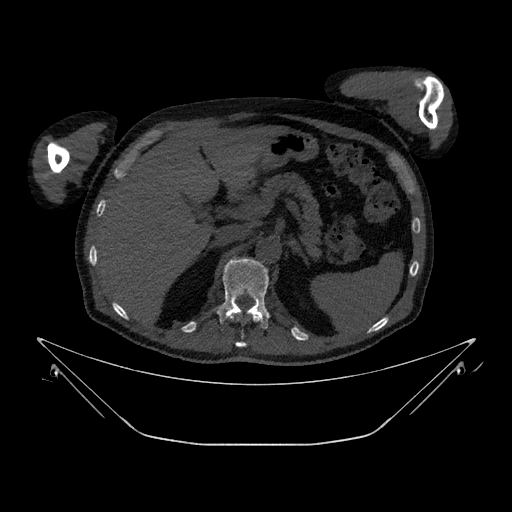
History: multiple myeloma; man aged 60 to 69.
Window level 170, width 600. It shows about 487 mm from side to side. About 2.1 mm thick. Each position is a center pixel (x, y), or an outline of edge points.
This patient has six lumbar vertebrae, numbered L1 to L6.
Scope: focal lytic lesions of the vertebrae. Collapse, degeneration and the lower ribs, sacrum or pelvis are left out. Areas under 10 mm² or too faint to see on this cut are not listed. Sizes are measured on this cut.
CT, axial slice, full field of view, virtual monoenergetic reconstruction at 80 keV; low-dose, no contrast.
Thoracic and lumbar spine.
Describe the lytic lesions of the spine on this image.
No lytic lesion was outlined on this cut.